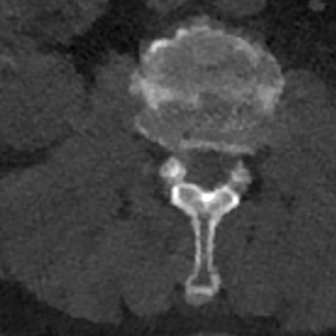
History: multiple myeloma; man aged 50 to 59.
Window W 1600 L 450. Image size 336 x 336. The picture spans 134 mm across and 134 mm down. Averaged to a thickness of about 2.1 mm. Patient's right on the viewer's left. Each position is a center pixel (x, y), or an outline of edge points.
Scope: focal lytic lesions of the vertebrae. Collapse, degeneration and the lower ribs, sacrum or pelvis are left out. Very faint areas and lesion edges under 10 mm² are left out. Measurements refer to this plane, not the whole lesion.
Axial CT of the spine, zoomed in, virtual monoenergetic reconstruction at 40 keV; non-contrast, dual-layer spectral CT.
The slice lies in the lumbar spine.
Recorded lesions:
8 x 6 mm osteolytic lesion, at center (201, 276).
Total: one osteolytic lesion.